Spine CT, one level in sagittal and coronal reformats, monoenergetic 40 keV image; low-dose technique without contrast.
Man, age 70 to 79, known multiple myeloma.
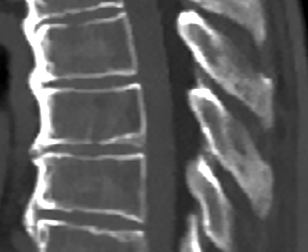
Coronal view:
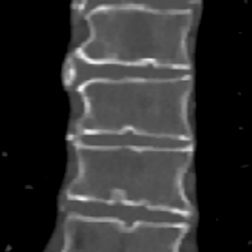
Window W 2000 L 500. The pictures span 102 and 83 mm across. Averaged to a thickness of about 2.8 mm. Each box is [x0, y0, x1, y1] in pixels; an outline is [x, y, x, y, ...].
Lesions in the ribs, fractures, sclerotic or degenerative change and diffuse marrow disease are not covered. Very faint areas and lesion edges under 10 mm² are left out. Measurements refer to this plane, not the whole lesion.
Region: thoracic spine.
Centered on T7. Neighbors in view: T5, T6, T8 and T9.
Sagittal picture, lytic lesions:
No lytic lesion was outlined on this cut.
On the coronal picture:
No focal lytic lesion is marked on this image.